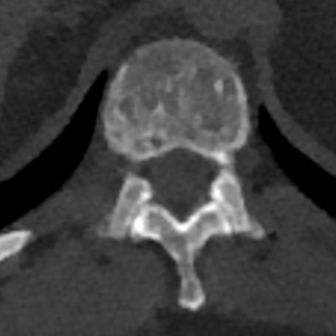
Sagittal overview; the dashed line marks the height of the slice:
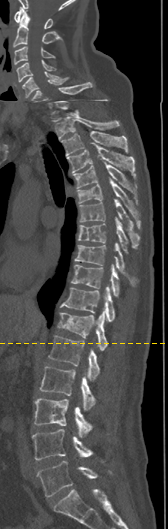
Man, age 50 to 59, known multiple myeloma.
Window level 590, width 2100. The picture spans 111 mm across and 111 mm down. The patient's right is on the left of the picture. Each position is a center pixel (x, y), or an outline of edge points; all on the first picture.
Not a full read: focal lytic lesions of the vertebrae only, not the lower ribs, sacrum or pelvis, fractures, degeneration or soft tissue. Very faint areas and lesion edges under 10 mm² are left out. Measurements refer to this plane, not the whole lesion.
Top picture: transverse CT image centered on the spine, monoenergetic 40 keV image; low-dose technique without contrast.
The slice cuts parts of T12 and L1.
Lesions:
[{"label": "osteolytic lesion", "size": "8 by 5 mm", "location": "center (212, 122)"}]